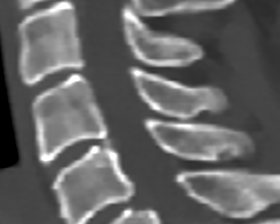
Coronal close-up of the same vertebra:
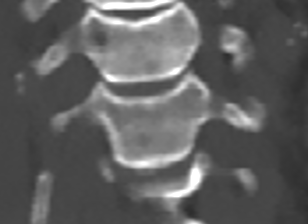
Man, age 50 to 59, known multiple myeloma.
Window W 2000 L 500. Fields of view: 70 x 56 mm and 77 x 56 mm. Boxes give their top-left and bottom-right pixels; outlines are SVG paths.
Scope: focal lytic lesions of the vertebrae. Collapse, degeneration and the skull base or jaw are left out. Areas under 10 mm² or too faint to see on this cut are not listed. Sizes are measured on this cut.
Spine CT, one level in sagittal and coronal reformats, 40 keV virtual monoenergetic image; low-dose, no contrast.
Region: cervical spine.
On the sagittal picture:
No focal lytic lesion is marked on this image.
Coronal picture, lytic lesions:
No focal lytic lesion is marked on this image.